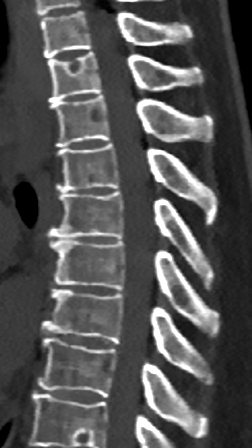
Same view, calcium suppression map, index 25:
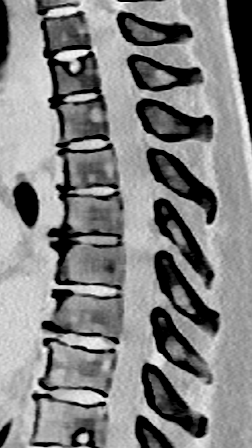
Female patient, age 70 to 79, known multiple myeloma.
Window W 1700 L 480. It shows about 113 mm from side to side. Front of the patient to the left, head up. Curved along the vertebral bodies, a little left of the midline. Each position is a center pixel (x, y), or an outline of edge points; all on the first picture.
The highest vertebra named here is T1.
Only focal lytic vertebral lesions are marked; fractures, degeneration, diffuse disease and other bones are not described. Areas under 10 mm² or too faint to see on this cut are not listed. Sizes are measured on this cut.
First image: spine CT, sagittal reformat, 40 keV virtual monoenergetic image; unenhanced low-dose dual-energy scan.
Vertebrae in view: T1 to T10.
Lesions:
[{"label": "osteolytic lesion", "size": "5 x 2 mm", "location": "center (93, 114)"},
{"label": "osteolytic lesion", "size": "16 x 10 mm", "location": "outline (75, 198) (86, 198) (86, 211) (92, 213) (88, 222) (88, 230) (76, 230) (73, 229) (71, 225) (71, 204)"},
{"label": "osteolytic lesion", "size": "8 x 6 mm", "location": "center (56, 377)"},
{"label": "osteolytic lesion", "size": "13 x 6 mm", "location": "center (60, 353)"},
{"label": "osteolytic lesion", "size": "7 x 3 mm", "location": "center (105, 365)"},
{"label": "osteolytic lesion", "size": "5 x 3 mm", "location": "center (102, 425)"}]